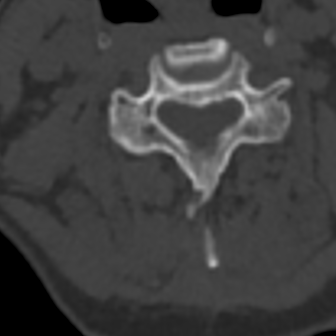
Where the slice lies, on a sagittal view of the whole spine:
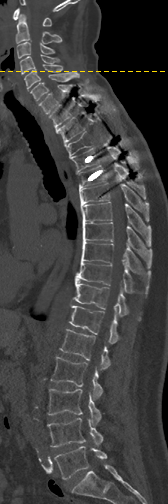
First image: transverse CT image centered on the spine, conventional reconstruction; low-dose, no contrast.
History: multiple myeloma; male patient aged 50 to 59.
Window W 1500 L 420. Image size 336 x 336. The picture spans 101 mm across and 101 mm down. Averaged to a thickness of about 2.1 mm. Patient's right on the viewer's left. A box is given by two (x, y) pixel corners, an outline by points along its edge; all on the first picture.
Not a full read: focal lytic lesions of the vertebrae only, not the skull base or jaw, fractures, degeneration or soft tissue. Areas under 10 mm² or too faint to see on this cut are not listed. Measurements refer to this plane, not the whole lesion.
The slice cuts parts of C4 and C5.
Vertebra: (111, 53)-(291, 212).
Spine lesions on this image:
No focal lytic lesion is marked on this image.